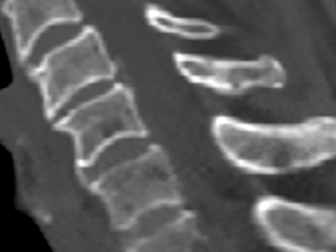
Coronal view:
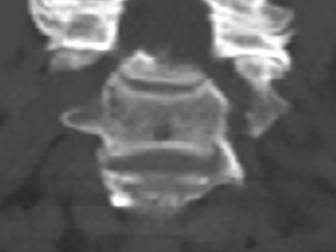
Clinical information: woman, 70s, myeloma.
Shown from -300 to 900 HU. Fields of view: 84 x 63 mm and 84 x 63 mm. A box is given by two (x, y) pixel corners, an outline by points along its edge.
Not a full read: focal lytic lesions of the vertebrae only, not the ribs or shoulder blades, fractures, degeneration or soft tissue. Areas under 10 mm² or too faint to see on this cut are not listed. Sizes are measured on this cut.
Spine CT, one level in sagittal and coronal reformats, monoenergetic 80 keV image; unenhanced low-dose dual-energy scan.
Cervical and thoracic spine.
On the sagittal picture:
Focal osteolytic lesion, 0.6 x 0.4 cm, at (102, 119)-(122, 137).
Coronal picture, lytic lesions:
Focal osteolytic lesion, 0.5 x 0.4 cm, at (153, 122)-(170, 140).
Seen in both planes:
Sagittal (102, 119)-(122, 137) matches coronal (153, 122)-(170, 140); AP 5 mm, transverse 4 mm, craniocaudal 5 mm.